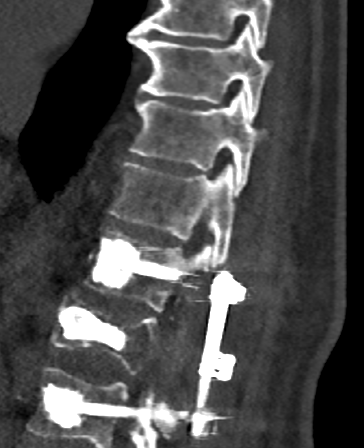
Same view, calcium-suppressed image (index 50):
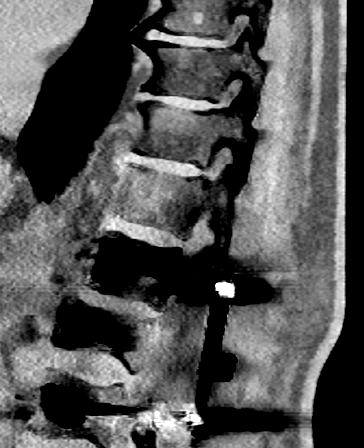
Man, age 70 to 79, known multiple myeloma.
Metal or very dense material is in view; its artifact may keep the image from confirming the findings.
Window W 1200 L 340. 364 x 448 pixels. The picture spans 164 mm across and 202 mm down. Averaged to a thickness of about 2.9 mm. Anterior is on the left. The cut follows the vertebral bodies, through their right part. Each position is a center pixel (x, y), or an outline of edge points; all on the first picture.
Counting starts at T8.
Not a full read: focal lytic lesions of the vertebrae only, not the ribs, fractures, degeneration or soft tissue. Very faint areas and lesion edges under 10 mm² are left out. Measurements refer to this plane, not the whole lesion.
First image: spine CT, sagittal reformat, conventional image; low-dose technique without contrast.
Levels shown: T8 to L2.
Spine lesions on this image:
[{"label": "osteolytic lesion", "size": "partly visible", "location": "center (191, 11)"},
{"label": "osteolytic lesion", "size": "10 x 5 mm", "location": "center (156, 212)"}]